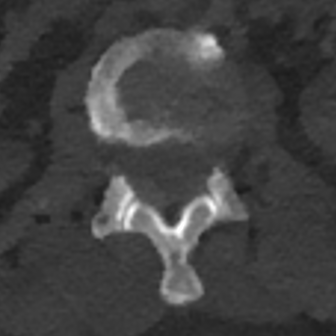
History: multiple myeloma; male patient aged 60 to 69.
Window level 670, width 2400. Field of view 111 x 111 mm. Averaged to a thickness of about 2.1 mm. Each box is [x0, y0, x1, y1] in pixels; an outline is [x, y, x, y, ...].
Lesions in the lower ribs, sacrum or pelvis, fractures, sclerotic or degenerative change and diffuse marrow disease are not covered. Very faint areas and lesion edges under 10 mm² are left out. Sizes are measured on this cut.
Transverse CT image centered on the spine, monoenergetic 40 keV image; non-contrast, dual-layer spectral CT.
The slice lies in the lumbar spine.
Lesions:
No lytic lesion is recorded on this cut.